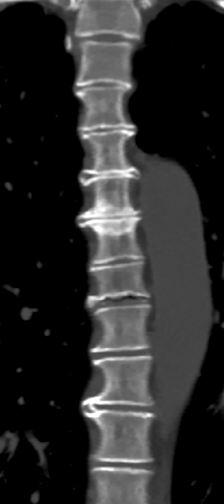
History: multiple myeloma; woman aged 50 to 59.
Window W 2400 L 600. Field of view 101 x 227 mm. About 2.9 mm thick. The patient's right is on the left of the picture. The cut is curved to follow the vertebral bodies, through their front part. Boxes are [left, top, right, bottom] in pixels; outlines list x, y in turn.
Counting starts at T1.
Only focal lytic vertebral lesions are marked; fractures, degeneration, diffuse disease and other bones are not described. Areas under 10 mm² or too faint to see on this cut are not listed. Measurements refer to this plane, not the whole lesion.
Coronal CT reformat of the spine, 40 keV virtual monoenergetic image; low-dose, no contrast.
The image shows T1 to T11.
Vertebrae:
T1: [75, 0, 140, 38]
T2: [77, 41, 130, 85]
T3: [77, 87, 132, 130]
T4: [84, 131, 135, 173]
T5: [81, 174, 137, 217]
T6: [80, 218, 141, 261]
T7: [90, 263, 148, 301]
T8: [93, 304, 148, 351]
T9: [84, 356, 152, 405]
T10: [86, 410, 152, 462]
T11: [92, 468, 150, 503]
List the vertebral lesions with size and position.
Lytic lesion, 5 by 3 mm, at [103, 181, 112, 191]. Lytic lesion, 8 by 4 mm, at [112, 272, 121, 288]. Lytic lesion, 11 by 7 mm, at [114, 425, 132, 442].
Summary: three lytic lesions. Largest: 11 by 7 mm.